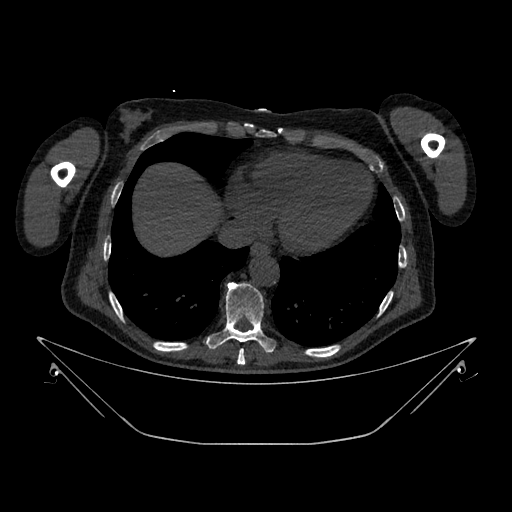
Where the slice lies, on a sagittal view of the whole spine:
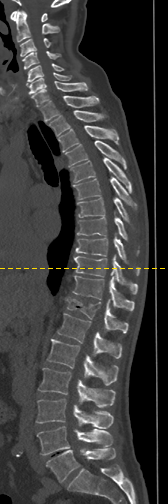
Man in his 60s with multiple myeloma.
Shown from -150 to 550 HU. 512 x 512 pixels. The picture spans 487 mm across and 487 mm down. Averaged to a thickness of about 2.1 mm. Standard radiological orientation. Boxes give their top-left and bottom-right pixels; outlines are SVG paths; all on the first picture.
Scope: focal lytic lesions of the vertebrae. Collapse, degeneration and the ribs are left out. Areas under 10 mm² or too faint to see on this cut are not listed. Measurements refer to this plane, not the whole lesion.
First image: CT, axial slice, full field of view, conventional image; low-dose technique without contrast.
The slice cuts parts of T9 and T10.
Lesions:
No lytic lesion was outlined on this cut.